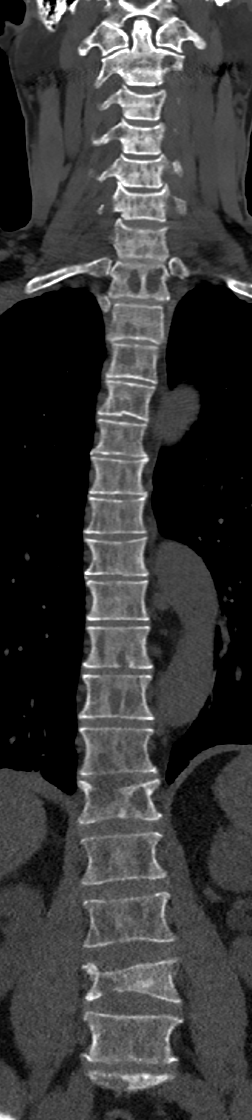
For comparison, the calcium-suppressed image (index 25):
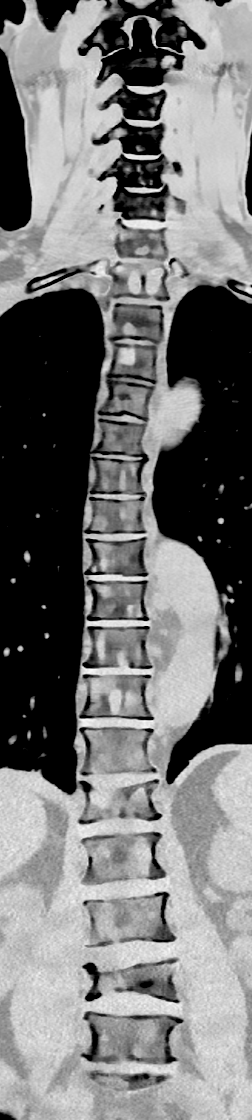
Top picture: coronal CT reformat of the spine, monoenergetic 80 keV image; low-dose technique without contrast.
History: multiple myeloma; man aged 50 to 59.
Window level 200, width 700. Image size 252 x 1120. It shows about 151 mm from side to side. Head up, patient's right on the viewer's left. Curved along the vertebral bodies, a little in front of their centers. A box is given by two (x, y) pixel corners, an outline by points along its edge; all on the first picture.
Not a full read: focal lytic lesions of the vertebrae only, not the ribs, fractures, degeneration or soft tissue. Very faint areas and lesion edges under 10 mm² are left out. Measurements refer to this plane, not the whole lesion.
Vertebrae in view: C1 to L5.
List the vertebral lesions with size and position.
- Focal lytic lesion, 9 by 6 mm, at (161, 56)-(175, 66).
- Focal lytic lesion, 5 by 5 mm, at (115, 128)-(122, 136).
- Focal lytic lesion, 6 by 2 mm, at (120, 233)-(129, 237).
- Focal lytic lesion, 16 by 9 mm, seen as 2 separate areas, of which the first was measured, (147, 268)-(161, 292) and (128, 270)-(140, 292).
- Focal lytic lesion, 8 by 6 mm, at (124, 323)-(135, 333).
- Focal lytic lesion, 11 by 9 mm, at (118, 349)-(134, 364).
- Focal lytic lesion, 13 by 7 mm, seen as 3 separate areas, of which the first was measured, (132, 394)-(143, 414), (110, 396)-(120, 411) and (122, 400)-(129, 410).
- Focal lytic lesion, 12 by 2 mm, at (121, 469)-(124, 488).
- Focal lytic lesion, 6 by 5 mm, at (119, 508)-(126, 517).
- Focal lytic lesion, 9 by 6 mm, at (98, 585)-(108, 597).
- Focal lytic lesion, 10 by 8 mm, at (127, 604)-(141, 616).
- Focal lytic lesion, 16 by 5 mm, at (96, 632)-(104, 658).
- Focal lytic lesion, 10 by 7 mm, at (116, 651)-(128, 666).
- Focal lytic lesion, 16 by 8 mm, seen as 2 separate areas, of which the first was measured, (109, 688)-(121, 714) and (92, 679)-(100, 701).
- Focal lytic lesion, 11 by 10 mm, at (125, 690)-(141, 707).
- Focal lytic lesion, 10 by 6 mm, at (98, 754)-(107, 767).
- Focal lytic lesion, 10 by 6 mm, seen as 2 separate areas, of which the first was measured, (135, 746)-(144, 762) and (125, 758)-(131, 767).
- Focal lytic lesion, 16 by 11 mm, seen as 2 separate areas, of which the first was measured, (89, 790)-(114, 807) and (130, 787)-(146, 812).
- Focal lytic lesion, 14 by 9 mm, at (93, 847)-(109, 865).
- Focal lytic lesion, 24 by 9 mm, at (136, 836)-(151, 875).
- Focal lytic lesion, 26 by 14 mm, seen as 2 separate areas, of which the first was measured, outline (95, 903) (96, 910) (100, 909) (102, 905) (106, 905) (106, 918) (111, 922) (113, 921) (113, 916) (115, 928) (120, 928) (120, 936) (117, 939) (113, 939) (106, 934) (101, 940) (97, 924) (97, 917) (99, 913) (97, 911) (95, 913) (95, 918) (93, 916) (93, 912) (95, 910) and (92, 929)-(97, 944).
- Focal lytic lesion, 9 by 5 mm, at (147, 909)-(157, 921).
- Focal lytic lesion, 12 by 10 mm, seen as 2 separate areas, of which the first was measured, (98, 977)-(117, 993) and (119, 974)-(123, 989).
- Focal lytic lesion, 8 by 5 mm, at (133, 1046)-(141, 1056).
- Focal lytic lesion, 8 by 6 mm, at (146, 1027)-(156, 1038).